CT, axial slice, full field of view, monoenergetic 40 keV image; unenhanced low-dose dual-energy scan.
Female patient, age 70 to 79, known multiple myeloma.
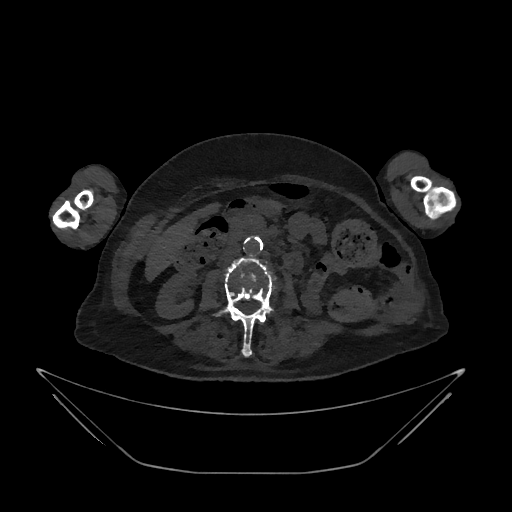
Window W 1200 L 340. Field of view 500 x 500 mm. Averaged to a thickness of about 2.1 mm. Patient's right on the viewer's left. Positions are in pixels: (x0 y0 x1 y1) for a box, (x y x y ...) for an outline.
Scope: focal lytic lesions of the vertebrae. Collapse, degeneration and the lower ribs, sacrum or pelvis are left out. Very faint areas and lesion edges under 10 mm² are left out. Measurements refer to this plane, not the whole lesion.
Lumbar spine.
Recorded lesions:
4.4 x 3.8 cm lytic lesion, outline (242 261 244 266 251 262 256 263 268 278 266 285 268 290 264 300 262 296 262 287 257 293 254 293 252 287 249 288 247 292 241 284 240 293 237 292 236 296 232 298 235 293 229 291 227 282 230 278 230 273 239 267). 1.9 x 0.4 cm lytic lesion, at (246 324 249 343).
In all, two lytic lesions on this image. Largest: 4.4 x 3.8 cm.